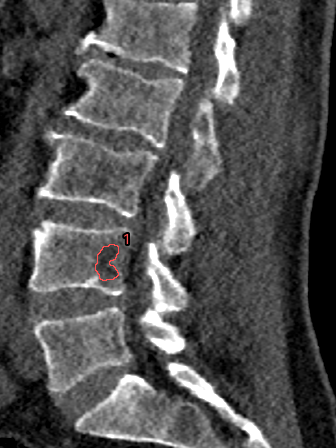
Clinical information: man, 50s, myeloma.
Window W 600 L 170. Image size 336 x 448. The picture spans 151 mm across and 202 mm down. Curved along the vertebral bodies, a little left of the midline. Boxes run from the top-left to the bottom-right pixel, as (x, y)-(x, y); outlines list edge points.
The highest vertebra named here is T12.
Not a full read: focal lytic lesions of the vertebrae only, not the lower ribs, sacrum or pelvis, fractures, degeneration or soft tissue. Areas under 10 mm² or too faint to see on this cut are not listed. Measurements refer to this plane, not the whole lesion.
Sagittal CT reformat of the spine, conventional reconstruction; unenhanced low-dose dual-energy scan.
The image shows T12 to L5.
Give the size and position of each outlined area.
1. 16 mm osteolytic lesion, at (96, 245)-(117, 279).